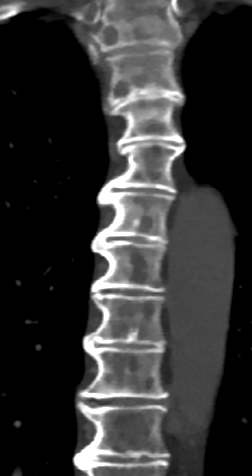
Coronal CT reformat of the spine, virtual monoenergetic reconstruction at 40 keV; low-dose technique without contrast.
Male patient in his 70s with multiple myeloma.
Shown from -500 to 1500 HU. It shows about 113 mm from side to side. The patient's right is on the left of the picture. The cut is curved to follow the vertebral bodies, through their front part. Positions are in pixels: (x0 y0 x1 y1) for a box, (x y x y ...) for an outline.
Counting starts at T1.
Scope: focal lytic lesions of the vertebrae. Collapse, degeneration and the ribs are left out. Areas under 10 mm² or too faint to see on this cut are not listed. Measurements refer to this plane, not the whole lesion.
The image shows T1 to T10.
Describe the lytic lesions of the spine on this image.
[{"label": "osteolytic lesion", "size": "0.9 x 0.7 cm", "location": "(103 26 117 44)"},
{"label": "osteolytic lesion", "size": "1.7 x 0.6 cm", "location": "(129 6 165 19)"},
{"label": "osteolytic lesion", "size": "0.6 x 0.3 cm", "location": "(133 28 142 38)"},
{"label": "osteolytic lesion", "size": "0.8 x 0.6 cm", "location": "seen as 2 separate areas, of which the first was measured, (113 81 128 96) and (131 76 147 86)"},
{"label": "osteolytic lesion", "size": "0.8 x 0.3 cm", "location": "(146 124 162 131)"},
{"label": "osteolytic lesion", "size": "1.6 x 0.8 cm", "location": "(144 145 160 179)"},
{"label": "osteolytic lesion", "size": "0.8 x 0.6 cm", "location": "(139 216 152 232)"},
{"label": "osteolytic lesion", "size": "1.6 x 0.8 cm", "location": "(130 249 147 283)"},
{"label": "osteolytic lesion", "size": "0.5 x 0.3 cm", "location": "(139 327 145 338)"},
{"label": "osteolytic lesion", "size": "0.9 x 0.6 cm", "location": "(142 301 154 319)"},
{"label": "osteolytic lesion", "size": "1.4 x 1.2 cm", "location": "outline (116 353 135 356 138 365 138 368 135 371 131 371 129 370 129 366 125 364 123 366 123 375 120 380 113 370 113 363 111 361 108 362)"},
{"label": "osteolytic lesion", "size": "2.1 x 1.8 cm", "location": "(107 413 149 452)"}]